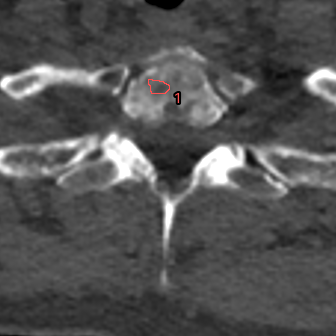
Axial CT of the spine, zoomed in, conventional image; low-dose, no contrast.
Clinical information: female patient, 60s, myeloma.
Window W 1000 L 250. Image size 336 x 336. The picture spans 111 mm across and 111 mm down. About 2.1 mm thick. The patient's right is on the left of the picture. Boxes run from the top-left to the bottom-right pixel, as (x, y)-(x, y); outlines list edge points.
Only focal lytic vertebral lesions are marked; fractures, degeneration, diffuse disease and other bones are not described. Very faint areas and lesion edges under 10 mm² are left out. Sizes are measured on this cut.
Cervical and thoracic spine.
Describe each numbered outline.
1. 7 mm osteolytic lesion, at (149, 80)-(168, 92).